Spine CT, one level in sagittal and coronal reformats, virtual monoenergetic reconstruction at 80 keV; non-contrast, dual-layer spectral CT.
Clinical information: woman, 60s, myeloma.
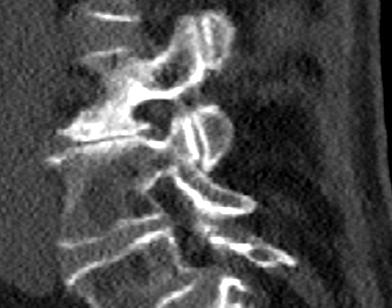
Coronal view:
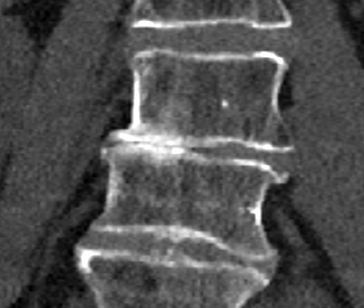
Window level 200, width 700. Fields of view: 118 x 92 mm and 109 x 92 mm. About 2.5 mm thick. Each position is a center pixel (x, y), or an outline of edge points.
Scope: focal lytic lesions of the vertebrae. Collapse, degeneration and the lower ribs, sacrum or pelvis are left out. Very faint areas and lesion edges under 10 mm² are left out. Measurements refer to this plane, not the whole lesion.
Lumbar spine.
Centered on L4. Also in view: L2, L3 and L5.
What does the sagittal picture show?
| Finding | Size | Location |
|---|---|---|
| lytic lesion | 0.5 x 0.4 cm | center (129, 172) |
| lytic lesion | 0.6 x 0.5 cm | center (143, 208) |
| lytic lesion | 0.7 x 0.5 cm | center (139, 265) |
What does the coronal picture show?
| Label | Size on this cut | Position |
|---|---|---|
| lytic lesion | partly shown | center (162, 6) |
| lytic lesion | 1.4 x 0.8 cm | outline (197, 67) (205, 67) (212, 75) (218, 76) (217, 98) (210, 93) (201, 97) (198, 112) (191, 101) (195, 97) (197, 84) (190, 80) (196, 74) |
| lytic lesion | 0.5 x 0.3 cm | center (130, 176) |
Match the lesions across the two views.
The lesion at center (129, 172) (sagittal) is the one at center (130, 176) (coronal): 5 mm front to back, 5 mm side to side, 4 mm tall.